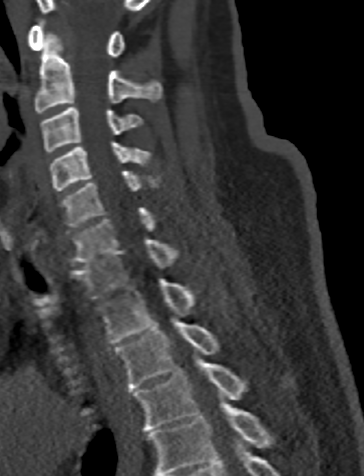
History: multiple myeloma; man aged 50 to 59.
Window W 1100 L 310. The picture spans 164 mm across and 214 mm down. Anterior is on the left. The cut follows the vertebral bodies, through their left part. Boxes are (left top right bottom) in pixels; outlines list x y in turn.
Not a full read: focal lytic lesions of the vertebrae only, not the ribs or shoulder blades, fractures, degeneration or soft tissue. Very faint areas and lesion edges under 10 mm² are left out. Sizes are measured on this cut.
Spine CT, sagittal reformat, conventional reconstruction; low-dose, no contrast.
Levels shown: C1 to T5.
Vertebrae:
C1: (29 24 123 56)
C2: (33 36 162 112)
C3: (40 107 141 151)
C4: (50 143 149 190)
C5: (62 172 158 227)
C6: (72 208 154 262)
C7: (70 239 175 297)
T1: (98 279 193 342)
T2: (116 318 219 389)
T3: (133 360 245 430)
T4: (148 403 271 475)
T5: (189 442 278 475)
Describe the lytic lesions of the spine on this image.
Lytic lesion, 6 x 4 mm, at (46 82 54 93).
Lytic lesion, 5 x 4 mm, at (57 170 67 181).
Lytic lesion, partly visible, at (254 465 264 475).